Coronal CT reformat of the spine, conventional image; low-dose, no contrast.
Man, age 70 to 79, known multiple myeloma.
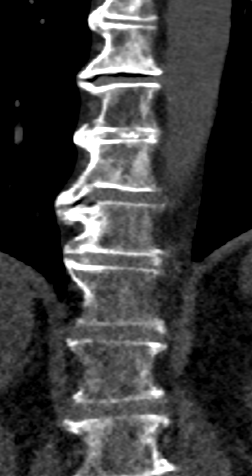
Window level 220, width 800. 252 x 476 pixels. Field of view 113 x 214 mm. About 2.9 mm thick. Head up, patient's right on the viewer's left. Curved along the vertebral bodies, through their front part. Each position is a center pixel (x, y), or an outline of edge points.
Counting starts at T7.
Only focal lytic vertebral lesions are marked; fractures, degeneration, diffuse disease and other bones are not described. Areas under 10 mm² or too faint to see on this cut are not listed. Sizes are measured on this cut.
Vertebrae in view: T7 to L2.
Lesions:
9 mm focal osteolytic lesion, at center (120, 39). 21 mm focal osteolytic lesion, at center (124, 107); mean about 20 HU. Focal osteolytic lesion, 11 mm, at center (94, 352); mean about 10 HU. Focal osteolytic lesion, 5 mm, at center (109, 465).
Total: four focal osteolytic lesions. Largest: 21 mm.